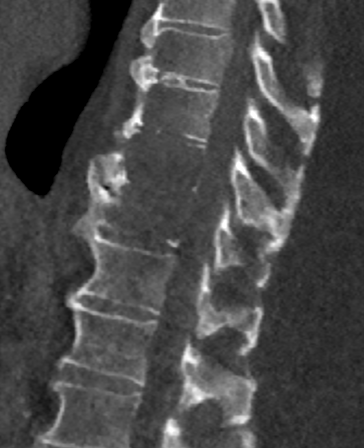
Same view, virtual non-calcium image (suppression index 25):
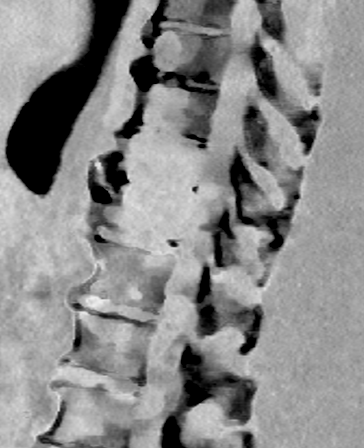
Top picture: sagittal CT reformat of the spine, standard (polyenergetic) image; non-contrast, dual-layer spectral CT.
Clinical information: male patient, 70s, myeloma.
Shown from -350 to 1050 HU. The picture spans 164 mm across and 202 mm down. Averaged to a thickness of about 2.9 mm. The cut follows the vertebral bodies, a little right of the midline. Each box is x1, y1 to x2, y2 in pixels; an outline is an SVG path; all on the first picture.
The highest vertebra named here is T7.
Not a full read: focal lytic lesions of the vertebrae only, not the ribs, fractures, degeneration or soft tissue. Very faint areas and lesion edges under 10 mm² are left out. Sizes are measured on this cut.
Vertebrae in view: T7 to L2.
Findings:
- Lytic lesion, 18 x 12 mm, at x1=155 y1=32 x2=182 y2=70; mean about 50 HU.
- Lytic lesion, 22 x 16 mm, outline M157 84L175 93L177 98H182L186 95L188 99L186 106L174 99L167 101L161 113L160 119L162 122L159 125L148 123L143 118L147 104L151 101L147 95L151 90V87Z; mean about 30 HU.
- Lytic lesion, 49 x 34 mm, outline M131 139L183 144L202 155L191 196L183 203L182 232L177 238L147 234L144 231L152 230V225L132 226L129 222L126 211L133 205L124 202L123 195L131 186L127 175L135 166L125 162V156L131 154Z; mean about 10 HU.
- Lytic lesion, 10 x 5 mm, at x1=127 y1=280 x2=141 y2=301.
- Lytic lesion, 12 x 5 mm, at x1=140 y1=254 x2=162 y2=267.